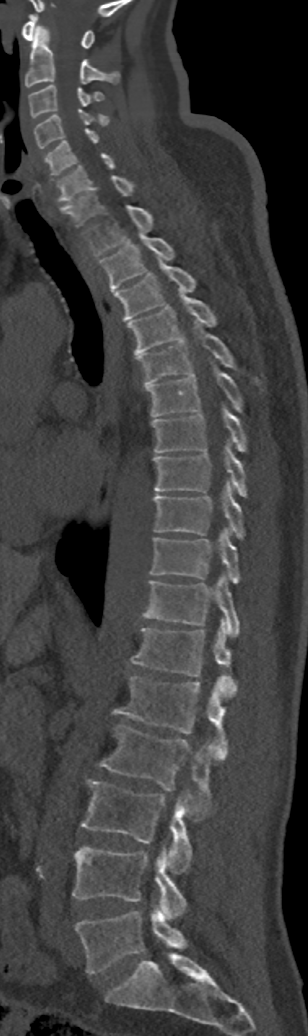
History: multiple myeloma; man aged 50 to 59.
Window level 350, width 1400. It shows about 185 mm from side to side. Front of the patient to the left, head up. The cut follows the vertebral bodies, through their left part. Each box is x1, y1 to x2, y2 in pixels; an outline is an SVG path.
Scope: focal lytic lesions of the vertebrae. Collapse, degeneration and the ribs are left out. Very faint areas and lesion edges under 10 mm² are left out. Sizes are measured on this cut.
Sagittal reconstruction of a spine CT, conventional reconstruction; unenhanced low-dose dual-energy scan.
Vertebrae in view: C1 to L5.
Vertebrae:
C1: x1=23 y1=15 x2=94 y2=48
C2: x1=25 y1=27 x2=120 y2=87
C3: x1=28 y1=85 x2=104 y2=117
C4: x1=35 y1=108 x2=108 y2=147
C5: x1=44 y1=128 x2=99 y2=174
C6: x1=56 y1=153 x2=115 y2=201
C7: x1=61 y1=175 x2=132 y2=226
T1: x1=83 y1=205 x2=152 y2=255
T2: x1=100 y1=232 x2=174 y2=291
T3: x1=114 y1=258 x2=195 y2=320
T4: x1=127 y1=291 x2=217 y2=353
T5: x1=136 y1=323 x2=234 y2=383
T6: x1=145 y1=365 x2=242 y2=415
T7: x1=151 y1=408 x2=245 y2=452
T8: x1=153 y1=442 x2=245 y2=496
T9: x1=153 y1=485 x2=244 y2=539
T10: x1=150 y1=530 x2=240 y2=583
T11: x1=144 y1=576 x2=239 y2=636
T12: x1=131 y1=619 x2=235 y2=696
L1: x1=113 y1=677 x2=227 y2=758
L2: x1=100 y1=725 x2=218 y2=819
L3: x1=81 y1=780 x2=192 y2=873
L4: x1=72 y1=847 x2=186 y2=919
L5: x1=75 y1=908 x2=187 y2=973
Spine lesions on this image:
- Osteolytic lesion, 5 x 3 mm, at x1=40 y1=134 x2=45 y2=141.
- Osteolytic lesion, 12 x 8 mm, seen as 2 separate areas, of which the first was measured, x1=98 y1=216 x2=112 y2=235 and x1=90 y1=232 x2=104 y2=247.
- Osteolytic lesion, 5 x 3 mm, at x1=173 y1=350 x2=178 y2=357.
- Osteolytic lesion, 6 x 3 mm, at x1=116 y1=800 x2=125 y2=804.
- Osteolytic lesion, 7 x 4 mm, at x1=123 y1=876 x2=129 y2=885.